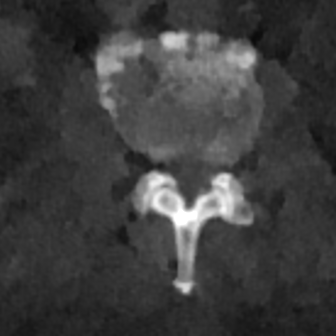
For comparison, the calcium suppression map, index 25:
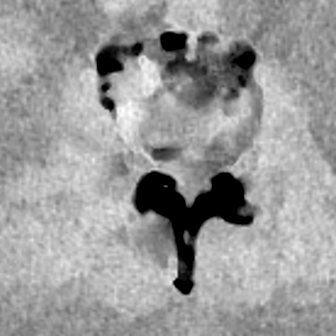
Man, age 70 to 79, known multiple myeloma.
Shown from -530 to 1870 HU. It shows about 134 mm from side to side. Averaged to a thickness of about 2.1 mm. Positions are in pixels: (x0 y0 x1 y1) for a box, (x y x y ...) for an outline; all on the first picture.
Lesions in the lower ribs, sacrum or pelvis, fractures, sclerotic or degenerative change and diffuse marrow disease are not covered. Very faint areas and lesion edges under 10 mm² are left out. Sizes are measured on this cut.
First image: spine CT, axial close-up, monoenergetic 40 keV image; low-dose, no contrast.
Region: lumbar spine.
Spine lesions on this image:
No lytic lesion was outlined on this cut.